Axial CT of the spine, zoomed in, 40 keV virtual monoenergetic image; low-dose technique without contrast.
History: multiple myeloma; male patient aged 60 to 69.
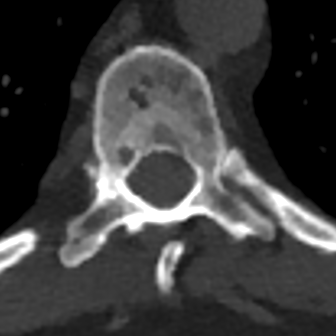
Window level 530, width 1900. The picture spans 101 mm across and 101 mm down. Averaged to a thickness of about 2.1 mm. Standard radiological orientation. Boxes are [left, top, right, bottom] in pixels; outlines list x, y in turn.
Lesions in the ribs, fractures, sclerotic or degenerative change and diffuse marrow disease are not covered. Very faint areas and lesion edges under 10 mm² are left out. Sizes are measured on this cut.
Thoracic spine.
The vertebra's cross-section is at [60, 46, 274, 266].
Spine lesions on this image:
Lytic lesion, 0.6 x 0.4 cm, at [119, 147, 131, 165]. 0.8 x 0.4 cm lytic lesion, at [129, 88, 149, 107].
Summary: two lytic lesions. Largest: 0.8 x 0.4 cm.